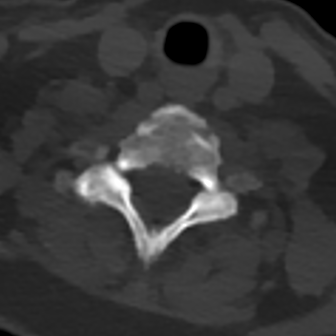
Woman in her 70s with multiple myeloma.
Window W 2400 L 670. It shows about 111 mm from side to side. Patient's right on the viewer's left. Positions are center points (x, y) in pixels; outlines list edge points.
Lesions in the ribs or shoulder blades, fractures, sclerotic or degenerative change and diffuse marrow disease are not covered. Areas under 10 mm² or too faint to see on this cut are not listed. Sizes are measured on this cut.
Axial CT of the spine, zoomed in, virtual monoenergetic reconstruction at 40 keV; low-dose, no contrast.
The slice lies in the cervical and thoracic spine.
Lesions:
No focal lytic lesion is marked on this image.